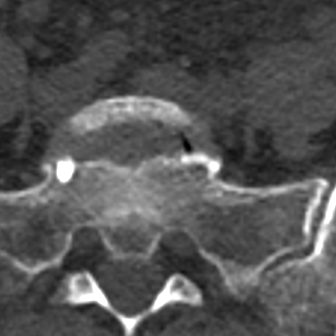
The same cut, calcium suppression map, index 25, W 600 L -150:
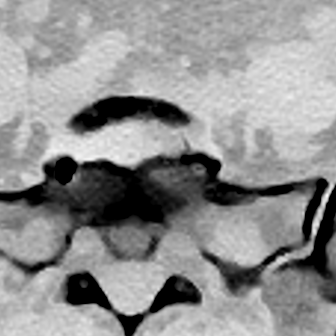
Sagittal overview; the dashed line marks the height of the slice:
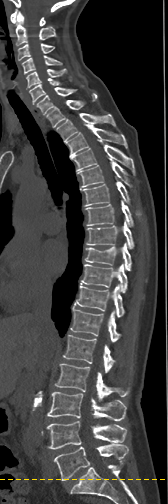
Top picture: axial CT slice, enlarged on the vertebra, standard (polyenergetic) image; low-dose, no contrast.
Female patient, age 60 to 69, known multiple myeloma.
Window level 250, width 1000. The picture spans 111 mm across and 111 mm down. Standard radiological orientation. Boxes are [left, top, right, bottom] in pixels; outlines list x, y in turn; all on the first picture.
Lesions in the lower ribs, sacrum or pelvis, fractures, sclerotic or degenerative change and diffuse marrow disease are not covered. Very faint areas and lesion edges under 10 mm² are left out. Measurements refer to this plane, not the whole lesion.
Level: L5.
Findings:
No lytic lesion is recorded on this cut.